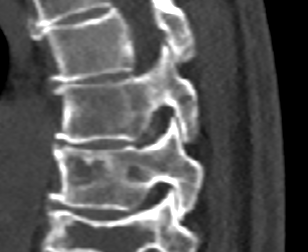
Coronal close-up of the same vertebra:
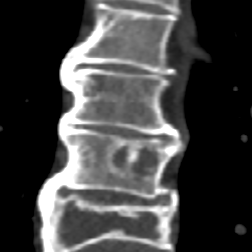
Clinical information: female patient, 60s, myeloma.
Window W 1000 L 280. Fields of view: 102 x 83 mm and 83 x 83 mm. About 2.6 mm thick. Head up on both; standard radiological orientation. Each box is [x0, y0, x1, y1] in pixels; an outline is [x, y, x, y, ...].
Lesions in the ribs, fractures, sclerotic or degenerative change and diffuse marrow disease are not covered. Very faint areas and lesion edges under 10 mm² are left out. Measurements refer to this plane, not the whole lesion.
Sagittal and coronal CT close-ups of one vertebra, conventional reconstruction; non-contrast, dual-layer spectral CT.
The pictures show the thoracic spine.
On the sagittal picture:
[{"label": "focal osteolytic lesion", "size": "11 mm", "location": "[69, 157, 101, 183]"},
{"label": "focal osteolytic lesion", "size": "5 mm", "location": "[129, 166, 141, 179]"},
{"label": "focal osteolytic lesion", "size": "partly visible", "location": "[68, 221, 149, 251]"}]
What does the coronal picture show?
[{"label": "focal osteolytic lesion", "size": "10 mm", "location": "seen as 2 separate areas, of which the first was measured, [134, 148, 157, 177] and [112, 148, 125, 166]"},
{"label": "focal osteolytic lesion", "size": "33 mm", "location": "outline [70, 203, 79, 211, 91, 211, 100, 215, 116, 213, 131, 220, 149, 212, 157, 219, 154, 225, 156, 237, 145, 238, 127, 234, 121, 228, 113, 228, 69, 245, 62, 240, 59, 225, 65, 207]"}]